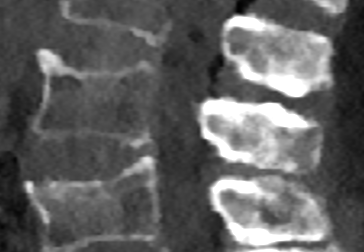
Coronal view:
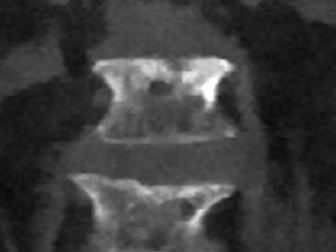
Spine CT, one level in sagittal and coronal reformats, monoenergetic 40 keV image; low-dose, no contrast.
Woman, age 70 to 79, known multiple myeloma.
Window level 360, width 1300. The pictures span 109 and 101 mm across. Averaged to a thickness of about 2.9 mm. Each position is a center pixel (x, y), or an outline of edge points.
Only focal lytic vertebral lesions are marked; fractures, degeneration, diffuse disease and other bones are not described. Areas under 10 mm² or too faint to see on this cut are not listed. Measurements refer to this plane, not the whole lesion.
The pictures show the lumbar spine.
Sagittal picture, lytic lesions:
| Finding | Size | Location |
|---|---|---|
| focal osteolytic lesion | 1.0 x 0.5 cm | center (64, 82) |
| focal osteolytic lesion | 0.6 x 0.3 cm | center (271, 215) |
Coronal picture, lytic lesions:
| Label | Size on this cut | Position |
|---|---|---|
| focal osteolytic lesion | 0.7 x 0.4 cm | center (161, 87) |
| focal osteolytic lesion | 0.5 x 0.4 cm | center (188, 210) |
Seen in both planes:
The lesion at center (64, 82) (sagittal) is the one at center (161, 87) (coronal): 9 mm front to back, 7 mm side to side, 5 mm tall.